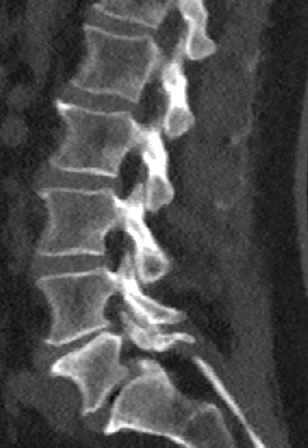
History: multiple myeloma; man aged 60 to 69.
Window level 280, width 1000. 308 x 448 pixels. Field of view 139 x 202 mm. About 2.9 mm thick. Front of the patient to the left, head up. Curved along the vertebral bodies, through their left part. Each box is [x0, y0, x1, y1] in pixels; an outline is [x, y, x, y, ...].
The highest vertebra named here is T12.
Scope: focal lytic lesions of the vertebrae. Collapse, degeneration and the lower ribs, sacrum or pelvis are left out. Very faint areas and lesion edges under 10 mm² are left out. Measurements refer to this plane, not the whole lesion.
Spine CT, sagittal reformat, 80 keV virtual monoenergetic image; low-dose technique without contrast.
Levels shown: T12 to L5.
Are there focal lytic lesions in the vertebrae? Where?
Osteolytic lesion, 1.0 x 0.6 cm, at [100, 68, 116, 86].
Osteolytic lesion, 1.2 x 0.7 cm, at [92, 124, 107, 150].